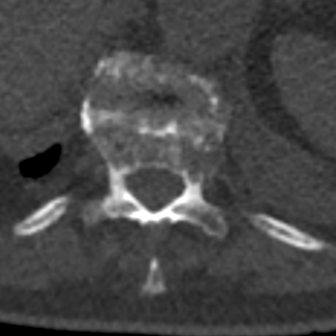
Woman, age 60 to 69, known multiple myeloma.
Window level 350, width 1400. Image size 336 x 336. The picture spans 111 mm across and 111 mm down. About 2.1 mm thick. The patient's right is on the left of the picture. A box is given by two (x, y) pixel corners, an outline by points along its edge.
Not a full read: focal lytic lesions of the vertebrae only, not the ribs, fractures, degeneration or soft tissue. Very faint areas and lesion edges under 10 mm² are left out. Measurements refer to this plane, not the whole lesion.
Transverse CT image centered on the spine, conventional reconstruction; unenhanced low-dose dual-energy scan.
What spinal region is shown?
Region: thoracic spine.
Vertebra: (81, 102)-(225, 237).
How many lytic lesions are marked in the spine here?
One focal lytic lesion.
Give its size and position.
- Focal lytic lesion, 16 x 13 mm, at (180, 136)-(222, 176).